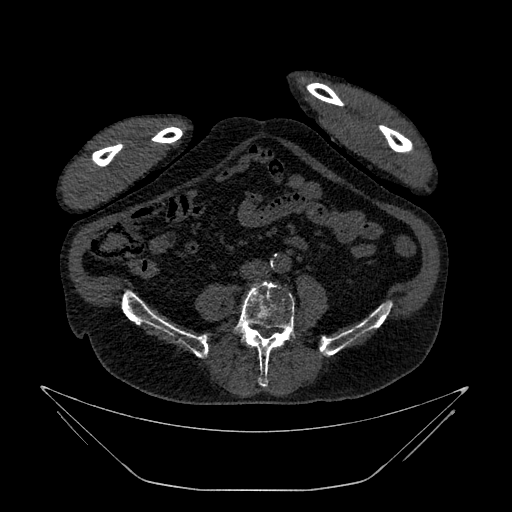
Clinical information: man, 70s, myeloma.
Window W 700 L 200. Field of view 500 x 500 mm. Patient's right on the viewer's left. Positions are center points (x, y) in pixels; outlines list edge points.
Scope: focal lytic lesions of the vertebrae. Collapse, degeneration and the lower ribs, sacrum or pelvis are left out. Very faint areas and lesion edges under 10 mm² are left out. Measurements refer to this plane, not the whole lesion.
Transverse CT image of the body, conventional reconstruction; low-dose technique without contrast.
Region: lumbar spine.
Level: L4.
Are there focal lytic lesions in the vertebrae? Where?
Focal osteolytic lesion, 18 mm, in 2 parts (size of the first), center (253, 309) and center (265, 301); attenuation near 60 HU. 10 mm focal osteolytic lesion, at center (263, 290); attenuation near 40 HU. Focal osteolytic lesion, 31 mm, in 2 parts (size of the first), center (275, 317) and center (280, 296); attenuation near 50 HU.
Total: three focal osteolytic lesions. The largest measures 31 mm.